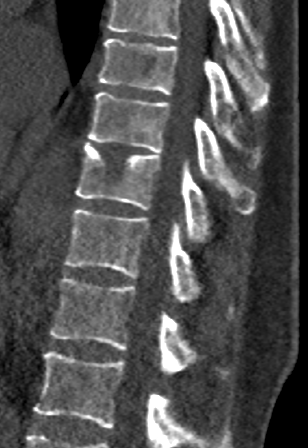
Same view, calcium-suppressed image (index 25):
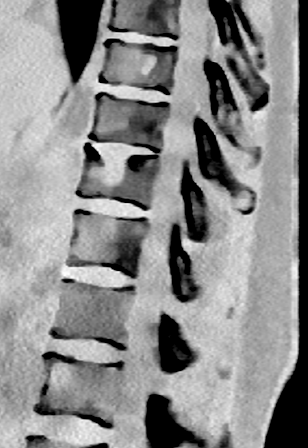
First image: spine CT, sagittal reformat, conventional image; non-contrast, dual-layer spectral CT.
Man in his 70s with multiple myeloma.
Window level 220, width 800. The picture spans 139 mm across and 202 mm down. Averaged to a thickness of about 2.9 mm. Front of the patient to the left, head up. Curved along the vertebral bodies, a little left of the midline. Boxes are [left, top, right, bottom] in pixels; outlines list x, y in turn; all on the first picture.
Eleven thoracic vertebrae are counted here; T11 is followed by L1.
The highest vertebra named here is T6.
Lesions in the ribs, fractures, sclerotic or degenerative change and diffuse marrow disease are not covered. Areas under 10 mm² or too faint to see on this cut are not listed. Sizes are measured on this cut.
The image shows T6 to L3.
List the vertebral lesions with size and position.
10 mm lytic lesion, at [142, 55, 156, 74].
In all, one lytic lesion on this image.